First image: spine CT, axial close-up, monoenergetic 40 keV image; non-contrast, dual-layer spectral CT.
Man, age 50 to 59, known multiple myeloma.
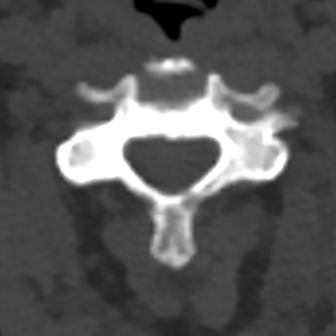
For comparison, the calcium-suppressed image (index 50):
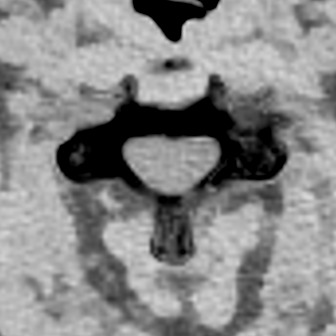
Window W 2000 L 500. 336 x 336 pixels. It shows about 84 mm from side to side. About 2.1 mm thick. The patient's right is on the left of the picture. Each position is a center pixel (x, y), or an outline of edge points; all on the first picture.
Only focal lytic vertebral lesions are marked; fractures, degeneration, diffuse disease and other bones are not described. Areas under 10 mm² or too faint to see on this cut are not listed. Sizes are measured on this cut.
The slice lies in the cervical spine.
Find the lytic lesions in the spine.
No focal lytic lesion is marked on this image.